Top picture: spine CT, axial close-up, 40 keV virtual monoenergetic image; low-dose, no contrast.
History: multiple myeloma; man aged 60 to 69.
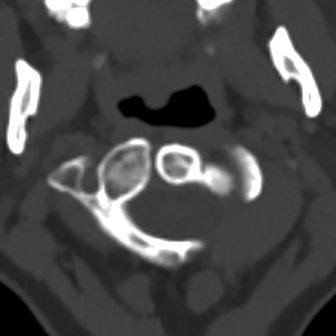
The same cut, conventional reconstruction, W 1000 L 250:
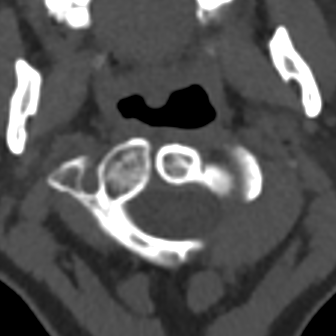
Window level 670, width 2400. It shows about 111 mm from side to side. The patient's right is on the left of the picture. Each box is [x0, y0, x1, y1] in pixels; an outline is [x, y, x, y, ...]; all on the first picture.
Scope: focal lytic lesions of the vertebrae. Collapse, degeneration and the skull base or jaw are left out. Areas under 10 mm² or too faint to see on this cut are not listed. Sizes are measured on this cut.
Levels in the slice: C1 and C2.
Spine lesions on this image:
No lytic lesion was outlined on this cut.